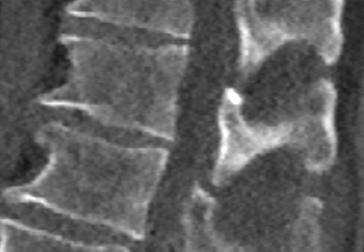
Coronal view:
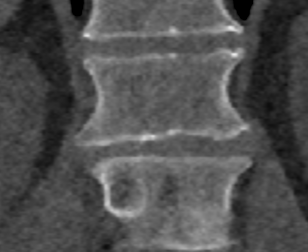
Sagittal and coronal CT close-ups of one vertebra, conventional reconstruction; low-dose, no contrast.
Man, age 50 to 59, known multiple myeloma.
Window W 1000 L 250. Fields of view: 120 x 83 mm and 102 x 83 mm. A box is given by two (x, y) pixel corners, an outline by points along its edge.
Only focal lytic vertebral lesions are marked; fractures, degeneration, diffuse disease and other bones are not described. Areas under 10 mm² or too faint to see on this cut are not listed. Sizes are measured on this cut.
The pictures show the thoracic and lumbar spine.
Centered on L1. Also in view: T12, L2 and L3.
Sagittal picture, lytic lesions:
No lytic lesion was outlined on this cut.
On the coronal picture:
No lytic lesion is recorded on this cut.